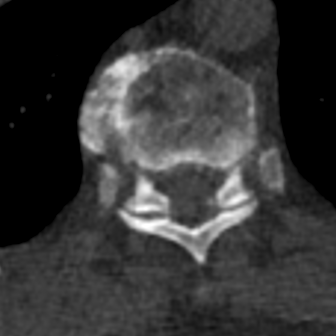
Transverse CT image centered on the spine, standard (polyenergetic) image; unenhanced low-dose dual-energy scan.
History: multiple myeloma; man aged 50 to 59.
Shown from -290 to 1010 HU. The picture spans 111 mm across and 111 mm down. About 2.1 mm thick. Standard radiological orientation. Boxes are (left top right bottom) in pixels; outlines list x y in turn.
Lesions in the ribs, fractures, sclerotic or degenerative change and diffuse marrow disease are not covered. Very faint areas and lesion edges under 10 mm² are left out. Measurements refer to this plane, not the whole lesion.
Region: thoracic spine.
The vertebra's cross-section is at (82 45 256 213).
Spine lesions on this image:
Lytic lesion, 13 x 8 mm, at (139 75 164 112). 5 x 4 mm lytic lesion, at (204 69 215 83). Lytic lesion, 6 x 4 mm, at (216 93 229 109).
In all, three lytic lesions on this image. The largest measures 13 x 8 mm.